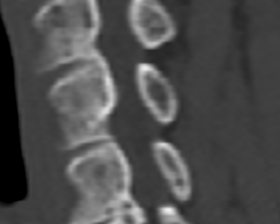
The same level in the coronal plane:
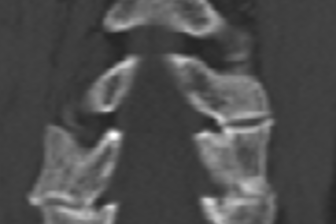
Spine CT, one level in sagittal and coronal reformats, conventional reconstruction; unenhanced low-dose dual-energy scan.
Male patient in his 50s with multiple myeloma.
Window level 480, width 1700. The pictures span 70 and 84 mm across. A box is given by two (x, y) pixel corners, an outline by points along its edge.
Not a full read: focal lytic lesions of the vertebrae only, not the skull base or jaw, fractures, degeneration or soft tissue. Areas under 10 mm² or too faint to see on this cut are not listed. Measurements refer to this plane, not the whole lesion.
Region: cervical spine.
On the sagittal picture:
[{"label": "focal osteolytic lesion", "size": "0.6 x 0.4 cm", "location": "(150, 83)-(164, 104)"}]
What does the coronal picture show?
[{"label": "focal osteolytic lesion", "size": "0.6 x 0.4 cm", "location": "(192, 73)-(207, 95)"}]
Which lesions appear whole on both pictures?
Sagittal (150, 83)-(164, 104) matches coronal (192, 73)-(207, 95); AP 4 mm, transverse 4 mm, craniocaudal 6 mm.